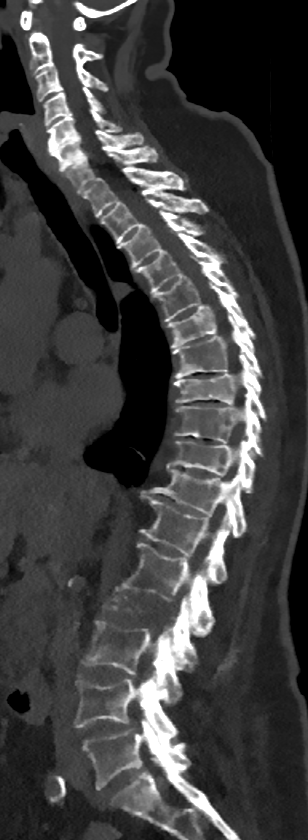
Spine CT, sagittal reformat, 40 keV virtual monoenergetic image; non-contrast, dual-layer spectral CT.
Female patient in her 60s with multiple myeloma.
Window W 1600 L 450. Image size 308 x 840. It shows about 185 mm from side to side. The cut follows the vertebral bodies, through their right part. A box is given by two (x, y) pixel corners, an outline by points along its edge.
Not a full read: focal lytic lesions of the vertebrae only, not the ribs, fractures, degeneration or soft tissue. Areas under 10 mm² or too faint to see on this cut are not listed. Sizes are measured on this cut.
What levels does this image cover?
The image shows C1 to L5.
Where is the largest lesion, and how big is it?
27 x 12 mm focal lytic lesion, at (99, 627)-(143, 648).
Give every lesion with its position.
6 x 4 mm focal lytic lesion, at (33, 43)-(40, 50).
5 x 3 mm focal lytic lesion, at (41, 77)-(45, 85).
12 x 5 mm focal lytic lesion, at (107, 218)-(122, 234).
9 x 7 mm focal lytic lesion, at (152, 270)-(164, 283).
10 x 5 mm focal lytic lesion, at (174, 289)-(186, 303).
10 x 6 mm focal lytic lesion, at (183, 325)-(197, 336).
4 x 3 mm focal lytic lesion, at (219, 457)-(224, 463).
12 x 10 mm focal lytic lesion, at (133, 570)-(151, 587).
27 x 12 mm focal lytic lesion, at (99, 627)-(143, 648).